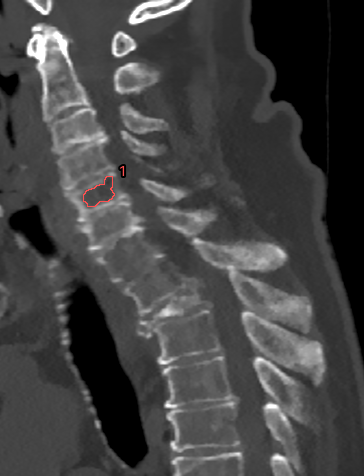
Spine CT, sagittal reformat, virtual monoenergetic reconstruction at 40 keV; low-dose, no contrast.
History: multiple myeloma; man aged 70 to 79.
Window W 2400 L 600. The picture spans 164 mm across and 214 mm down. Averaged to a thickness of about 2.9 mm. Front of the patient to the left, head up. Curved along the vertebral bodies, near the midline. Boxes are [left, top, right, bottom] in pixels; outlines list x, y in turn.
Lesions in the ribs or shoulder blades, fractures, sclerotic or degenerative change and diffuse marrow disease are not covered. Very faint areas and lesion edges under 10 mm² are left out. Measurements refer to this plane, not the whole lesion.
The image shows C1 to T6.
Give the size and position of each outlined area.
1. 17 x 9 mm osteolytic lesion, outline [107, 177, 111, 177, 111, 186, 109, 188, 113, 194, 111, 197, 107, 200, 99, 200, 94, 205, 88, 205, 84, 200, 86, 192, 97, 186, 104, 185].